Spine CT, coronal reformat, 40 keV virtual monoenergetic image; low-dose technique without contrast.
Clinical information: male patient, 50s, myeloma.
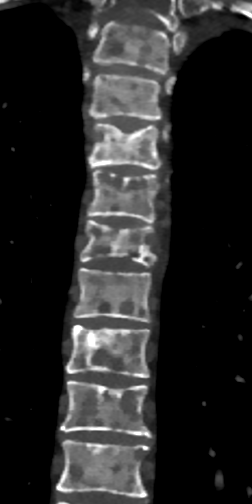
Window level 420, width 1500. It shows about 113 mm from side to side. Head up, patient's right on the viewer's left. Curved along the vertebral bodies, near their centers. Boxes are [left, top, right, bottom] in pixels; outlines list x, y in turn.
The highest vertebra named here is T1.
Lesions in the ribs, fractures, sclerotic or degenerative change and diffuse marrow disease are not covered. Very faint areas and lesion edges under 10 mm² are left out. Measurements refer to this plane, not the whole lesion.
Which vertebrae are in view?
Levels shown: T1 to T10.
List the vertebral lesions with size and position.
- Lytic lesion, partly visible, seen as 5 separate areas, outline [107, 0, 111, 7, 117, 4, 117, 0, 170, 0, 167, 16, 154, 9, 148, 11, 162, 22, 166, 30, 114, 20, 106, 22, 101, 27, 98, 17, 106, 11, 107, 8, 104, 5], [137, 45, 151, 65], [70, 6, 94, 18], [111, 43, 122, 54] and [51, 7, 70, 13].
- Lytic lesion, 7 x 3 mm, at [109, 98, 122, 105].
- Lytic lesion, 10 x 5 mm, seen as 2 separate areas, of which the first was measured, [139, 139, 151, 159] and [95, 132, 103, 141].
- Lytic lesion, 11 x 6 mm, seen as 2 separate areas, of which the first was measured, [100, 172, 121, 188] and [128, 180, 146, 189].
- Lytic lesion, 10 x 5 mm, at [89, 245, 110, 256].
- Lytic lesion, 5 x 3 mm, at [91, 227, 101, 236].
- Lytic lesion, 5 x 5 mm, at [130, 233, 140, 243].
- Lytic lesion, 5 x 3 mm, at [144, 234, 151, 243].
- Lytic lesion, 8 x 6 mm, seen as 3 separate areas, of which the first was measured, [119, 298, 133, 313], [98, 302, 110, 313] and [138, 309, 144, 317].
- Lytic lesion, 16 x 8 mm, seen as 2 separate areas, of which the first was measured, outline [99, 349, 105, 350, 114, 358, 122, 358, 125, 369, 115, 370, 94, 363, 92, 359, 93, 355] and [78, 355, 83, 367].
- Lytic lesion, 7 x 4 mm, at [132, 337, 140, 351].
- Lytic lesion, 15 x 9 mm, seen as 2 separate areas, of which the first was measured, outline [126, 390, 133, 390, 138, 393, 135, 406, 140, 416, 137, 421, 133, 421, 124, 413, 119, 404, 119, 400] and outline [87, 392, 94, 393, 97, 401, 94, 408, 96, 413, 94, 416, 88, 416, 86, 418, 85, 425, 78, 425, 76, 423, 80, 416, 80, 411, 84, 406, 82, 402, 87, 399, 85, 394].
- Lytic lesion, 8 x 6 mm, seen as 2 separate areas, of which the first was measured, [69, 464, 83, 481] and [134, 448, 142, 459].